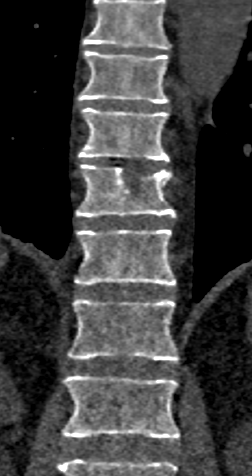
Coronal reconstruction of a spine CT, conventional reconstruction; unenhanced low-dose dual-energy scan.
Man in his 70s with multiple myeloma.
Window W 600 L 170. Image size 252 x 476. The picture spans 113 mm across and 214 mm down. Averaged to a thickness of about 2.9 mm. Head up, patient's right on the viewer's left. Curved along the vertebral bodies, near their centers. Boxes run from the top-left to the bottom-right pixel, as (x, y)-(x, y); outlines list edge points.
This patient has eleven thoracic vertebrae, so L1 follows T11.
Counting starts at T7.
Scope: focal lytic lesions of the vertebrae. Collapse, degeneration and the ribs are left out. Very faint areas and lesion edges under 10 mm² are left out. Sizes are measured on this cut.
The image shows T7 to L3.
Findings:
No focal lytic lesion is marked on this image.